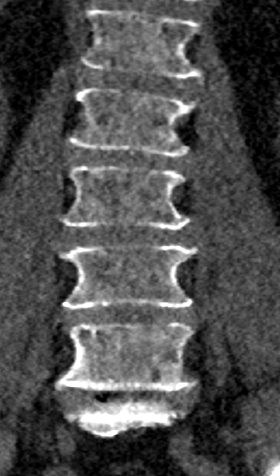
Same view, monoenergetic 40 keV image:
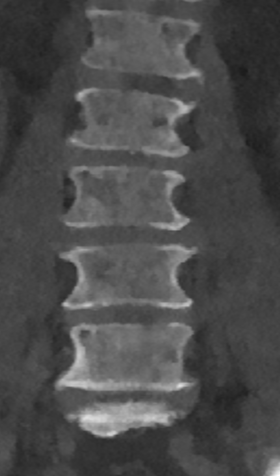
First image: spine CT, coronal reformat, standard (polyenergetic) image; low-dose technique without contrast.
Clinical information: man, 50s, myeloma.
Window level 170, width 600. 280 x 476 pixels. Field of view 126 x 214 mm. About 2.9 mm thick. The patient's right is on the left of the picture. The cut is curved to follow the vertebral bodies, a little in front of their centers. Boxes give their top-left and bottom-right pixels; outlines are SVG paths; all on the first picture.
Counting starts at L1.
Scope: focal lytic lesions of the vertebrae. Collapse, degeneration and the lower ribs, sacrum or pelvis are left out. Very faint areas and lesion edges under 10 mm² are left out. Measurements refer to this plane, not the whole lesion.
Vertebrae in view: L1 to L5.
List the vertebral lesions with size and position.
4 x 4 mm focal lytic lesion, at x1=161 y1=24 x2=169 y2=32. 5 x 3 mm focal lytic lesion, at x1=79 y1=119 x2=86 y2=128. 8 x 4 mm focal lytic lesion, at x1=153 y1=118 x2=167 y2=128. 16 x 10 mm focal lytic lesion, at x1=81 y1=170 x2=115 y2=198. 9 x 8 mm focal lytic lesion, at x1=93 y1=263 x2=110 y2=279. 5 x 3 mm focal lytic lesion, at x1=79 y1=330 x2=89 y2=337. Focal lytic lesion, 6 x 5 mm, at x1=166 y1=350 x2=177 y2=361.
Summary: seven focal lytic lesions. Largest: 16 x 10 mm.